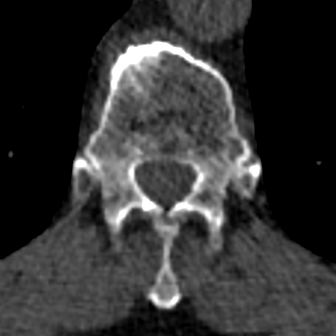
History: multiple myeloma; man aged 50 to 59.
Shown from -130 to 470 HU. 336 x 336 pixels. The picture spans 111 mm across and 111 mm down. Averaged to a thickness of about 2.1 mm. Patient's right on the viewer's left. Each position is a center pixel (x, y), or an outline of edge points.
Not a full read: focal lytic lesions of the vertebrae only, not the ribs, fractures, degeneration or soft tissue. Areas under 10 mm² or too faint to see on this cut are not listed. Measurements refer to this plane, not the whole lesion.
Spine CT, axial close-up, conventional reconstruction; unenhanced low-dose dual-energy scan.
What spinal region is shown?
Region: thoracic spine.
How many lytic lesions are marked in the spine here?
One lytic lesion.
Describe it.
19 x 8 mm lytic lesion, at center (156, 121); mean about 0 HU.